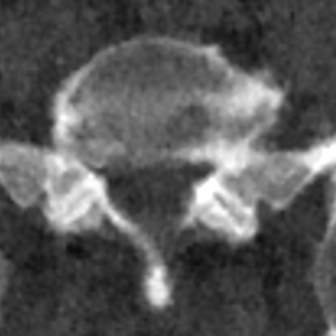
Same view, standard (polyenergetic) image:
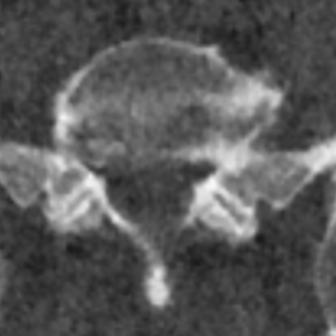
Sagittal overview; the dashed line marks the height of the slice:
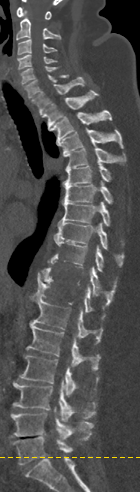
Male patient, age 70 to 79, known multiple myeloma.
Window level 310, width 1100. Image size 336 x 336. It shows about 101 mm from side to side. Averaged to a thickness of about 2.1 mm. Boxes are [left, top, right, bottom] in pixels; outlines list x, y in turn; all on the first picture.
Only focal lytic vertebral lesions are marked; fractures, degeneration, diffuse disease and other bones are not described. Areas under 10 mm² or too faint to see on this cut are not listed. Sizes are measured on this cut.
First image: axial CT slice, enlarged on the vertebra, 80 keV virtual monoenergetic image; non-contrast, dual-layer spectral CT.
The slice passes through L5.
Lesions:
No focal lytic lesion is marked on this image.